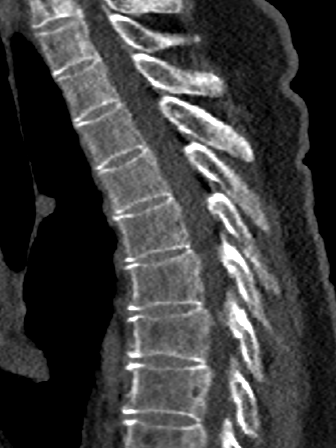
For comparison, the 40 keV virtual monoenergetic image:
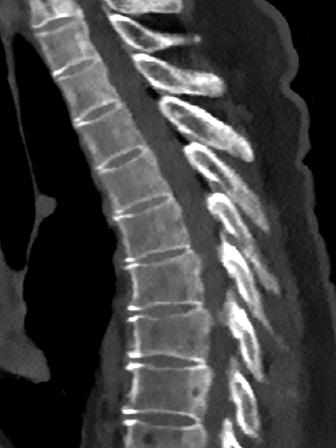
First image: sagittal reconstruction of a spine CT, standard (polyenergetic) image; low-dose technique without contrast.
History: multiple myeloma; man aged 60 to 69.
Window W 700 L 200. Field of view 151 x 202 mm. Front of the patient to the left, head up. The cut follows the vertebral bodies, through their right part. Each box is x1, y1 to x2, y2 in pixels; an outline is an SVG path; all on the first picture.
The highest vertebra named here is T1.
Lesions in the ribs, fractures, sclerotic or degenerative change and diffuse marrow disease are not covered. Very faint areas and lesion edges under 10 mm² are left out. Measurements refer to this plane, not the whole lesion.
Levels shown: T1 to T10.
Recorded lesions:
Focal osteolytic lesion, 0.6 x 0.4 cm, at x1=142 y1=434 x2=155 y2=443.
In all, one focal osteolytic lesion on this image.